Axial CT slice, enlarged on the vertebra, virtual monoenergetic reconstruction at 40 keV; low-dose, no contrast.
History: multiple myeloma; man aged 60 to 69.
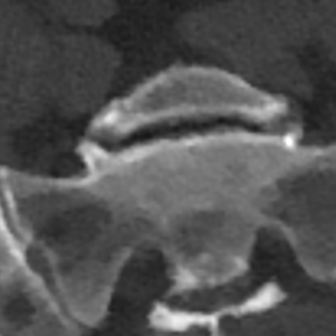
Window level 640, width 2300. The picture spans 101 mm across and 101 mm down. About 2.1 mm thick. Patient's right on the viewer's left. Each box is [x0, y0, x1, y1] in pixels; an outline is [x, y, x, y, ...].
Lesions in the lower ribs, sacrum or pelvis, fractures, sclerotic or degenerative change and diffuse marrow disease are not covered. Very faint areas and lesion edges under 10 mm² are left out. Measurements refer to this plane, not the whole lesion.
The slice lies in the lumbar spine.
This is L5.
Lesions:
No focal lytic lesion is marked on this image.